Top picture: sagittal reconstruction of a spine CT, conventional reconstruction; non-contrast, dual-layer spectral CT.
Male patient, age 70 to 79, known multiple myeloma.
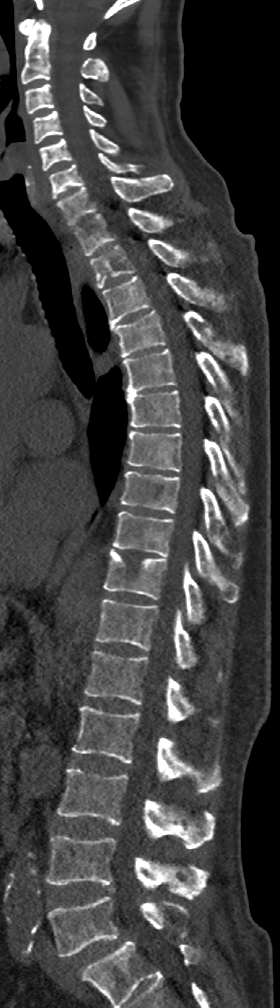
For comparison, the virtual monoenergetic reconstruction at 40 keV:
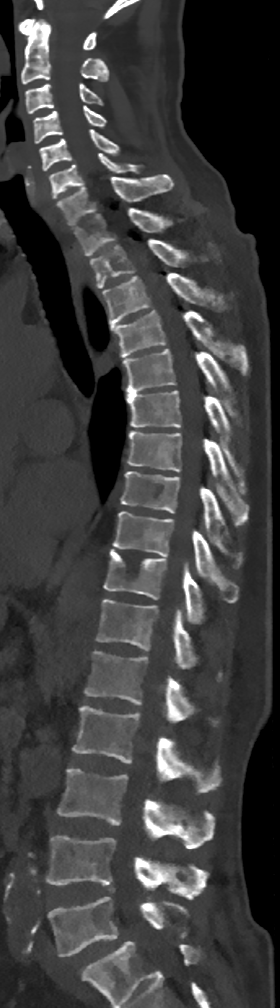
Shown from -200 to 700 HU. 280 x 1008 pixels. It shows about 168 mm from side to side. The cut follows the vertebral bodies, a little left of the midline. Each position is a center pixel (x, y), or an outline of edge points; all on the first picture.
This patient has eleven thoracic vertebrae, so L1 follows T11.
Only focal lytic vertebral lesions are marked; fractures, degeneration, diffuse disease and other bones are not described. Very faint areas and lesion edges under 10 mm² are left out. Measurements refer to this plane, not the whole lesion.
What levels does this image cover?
Vertebrae in view: C1 to L5.
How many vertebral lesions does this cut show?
Six lytic lesions.
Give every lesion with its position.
8 mm lytic lesion, at center (88, 229).
10 mm lytic lesion, at center (116, 263); attenuation near 80 HU.
9 mm lytic lesion, at center (159, 490).
6 mm lytic lesion, at center (182, 877).
7 mm lytic lesion, at center (56, 921).
10 mm lytic lesion, at center (97, 915); attenuation near 80 HU.